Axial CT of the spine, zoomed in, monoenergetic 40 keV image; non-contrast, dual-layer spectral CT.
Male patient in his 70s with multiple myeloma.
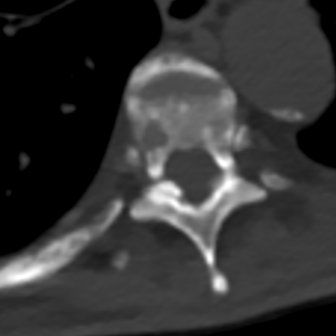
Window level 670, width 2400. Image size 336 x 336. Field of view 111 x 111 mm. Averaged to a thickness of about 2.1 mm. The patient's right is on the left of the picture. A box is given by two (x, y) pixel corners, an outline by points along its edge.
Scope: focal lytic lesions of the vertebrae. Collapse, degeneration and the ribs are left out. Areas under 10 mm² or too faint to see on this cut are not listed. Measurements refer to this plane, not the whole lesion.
Region: thoracic spine.
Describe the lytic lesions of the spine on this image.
| Finding | Size | Location |
|---|---|---|
| focal lytic lesion | 1.1 x 0.9 cm | (139, 122)-(168, 150) |